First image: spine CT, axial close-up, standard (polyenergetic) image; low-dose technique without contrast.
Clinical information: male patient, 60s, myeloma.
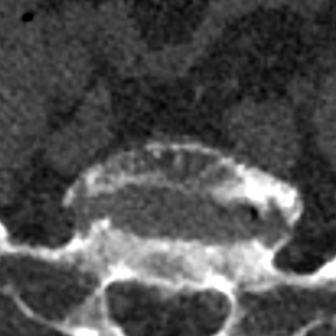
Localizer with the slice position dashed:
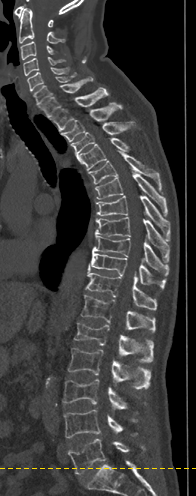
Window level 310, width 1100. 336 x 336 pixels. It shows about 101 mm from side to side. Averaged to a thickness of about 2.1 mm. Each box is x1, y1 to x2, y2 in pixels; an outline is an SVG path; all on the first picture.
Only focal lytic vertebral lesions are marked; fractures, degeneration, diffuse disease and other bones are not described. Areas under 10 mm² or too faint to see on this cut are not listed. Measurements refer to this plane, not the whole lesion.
Level: L5.
Findings:
Focal lytic lesion, 8 mm, seen as 2 separate areas, of which the first was measured, x1=177 y1=153 x2=192 y2=180 and x1=158 y1=151 x2=172 y2=169.
Summary: one focal lytic lesion.